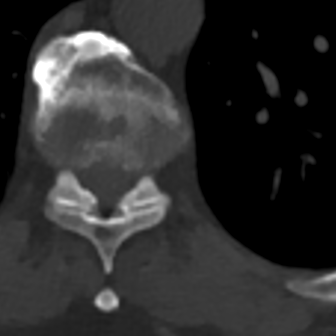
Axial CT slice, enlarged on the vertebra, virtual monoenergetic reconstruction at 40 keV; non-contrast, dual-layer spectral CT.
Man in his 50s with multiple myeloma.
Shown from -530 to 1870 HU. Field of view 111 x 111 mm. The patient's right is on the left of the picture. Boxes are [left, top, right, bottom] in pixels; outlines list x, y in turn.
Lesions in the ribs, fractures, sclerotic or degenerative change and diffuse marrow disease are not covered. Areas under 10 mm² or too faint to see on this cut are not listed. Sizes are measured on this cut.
Thoracic spine.
The vertebra's cross-section is at [34, 32, 177, 208].
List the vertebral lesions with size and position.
15 by 6 mm focal lytic lesion, at [74, 62, 117, 81].
In all, one focal lytic lesion on this image.